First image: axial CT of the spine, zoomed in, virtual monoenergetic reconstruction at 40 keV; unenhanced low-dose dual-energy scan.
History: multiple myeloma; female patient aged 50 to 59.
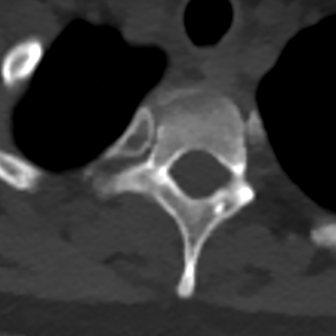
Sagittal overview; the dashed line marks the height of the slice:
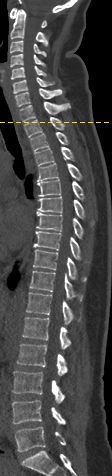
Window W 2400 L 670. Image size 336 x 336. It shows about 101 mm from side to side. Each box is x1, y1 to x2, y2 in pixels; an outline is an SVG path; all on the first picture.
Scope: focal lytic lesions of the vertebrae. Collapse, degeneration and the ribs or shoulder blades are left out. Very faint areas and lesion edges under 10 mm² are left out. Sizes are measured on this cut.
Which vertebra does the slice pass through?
Level: T2.
Vertebra: x1=97 y1=102 x2=254 y2=297.
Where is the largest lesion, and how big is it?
No focal lytic lesion is marked on this image.